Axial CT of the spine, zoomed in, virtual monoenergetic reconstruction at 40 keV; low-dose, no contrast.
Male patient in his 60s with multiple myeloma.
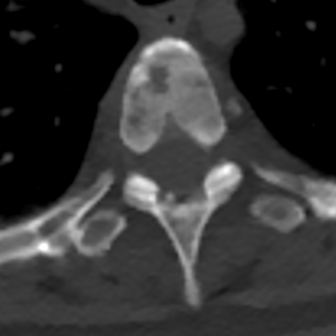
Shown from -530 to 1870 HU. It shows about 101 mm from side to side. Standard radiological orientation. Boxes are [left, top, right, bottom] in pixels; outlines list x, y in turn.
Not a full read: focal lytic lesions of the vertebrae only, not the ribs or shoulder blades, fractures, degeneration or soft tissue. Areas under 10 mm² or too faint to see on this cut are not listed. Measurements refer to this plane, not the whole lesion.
Thoracic spine.
The slice cuts parts of T2, T3 and T4.
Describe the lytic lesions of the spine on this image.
- Focal lytic lesion, 8 by 5 mm, outline [152, 67, 164, 68, 168, 87, 163, 92, 156, 91, 149, 70].